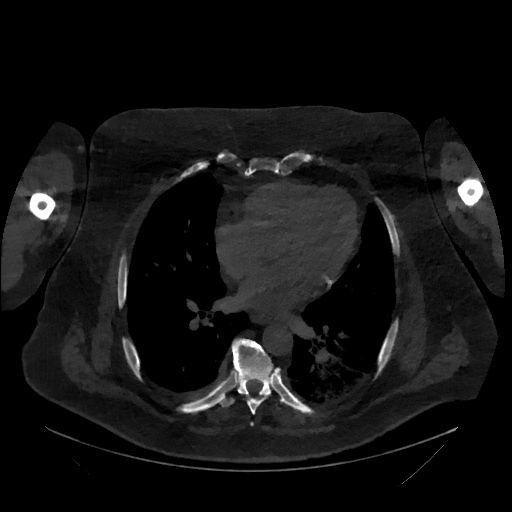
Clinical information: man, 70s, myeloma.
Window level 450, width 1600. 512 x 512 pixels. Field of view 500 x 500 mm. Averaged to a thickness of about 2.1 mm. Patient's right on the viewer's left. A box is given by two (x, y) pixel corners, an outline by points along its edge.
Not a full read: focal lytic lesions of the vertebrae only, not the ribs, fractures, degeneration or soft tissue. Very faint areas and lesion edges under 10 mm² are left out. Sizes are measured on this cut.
Transverse CT image of the body, 40 keV virtual monoenergetic image; unenhanced low-dose dual-energy scan.
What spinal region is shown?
Region: thoracic spine.
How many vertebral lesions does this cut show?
One focal lytic lesion.
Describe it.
- 17 x 11 mm focal lytic lesion, at (239, 346)-(255, 357).